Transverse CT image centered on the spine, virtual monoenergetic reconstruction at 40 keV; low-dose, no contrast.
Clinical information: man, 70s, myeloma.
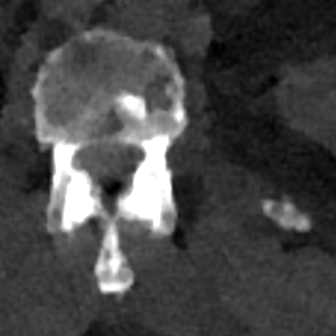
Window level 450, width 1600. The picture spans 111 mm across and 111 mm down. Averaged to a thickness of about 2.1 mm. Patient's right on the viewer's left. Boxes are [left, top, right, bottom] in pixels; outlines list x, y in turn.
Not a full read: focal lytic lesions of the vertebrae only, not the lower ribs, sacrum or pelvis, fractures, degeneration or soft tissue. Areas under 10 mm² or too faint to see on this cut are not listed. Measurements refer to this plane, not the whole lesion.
The slice lies in the thoracic and lumbar spine.
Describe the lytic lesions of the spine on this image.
[{"label": "focal lytic lesion", "size": "1.0 x 0.7 cm", "location": "outline [74, 41, 85, 46, 93, 46, 95, 60, 88, 61, 84, 65, 72, 62]"},
{"label": "focal lytic lesion", "size": "0.9 x 0.6 cm", "location": "outline [111, 108, 114, 109, 123, 127, 114, 133, 104, 133, 104, 123]"},
{"label": "focal lytic lesion", "size": "0.4 x 0.3 cm", "location": "[142, 50, 152, 62]"},
{"label": "focal lytic lesion", "size": "1.2 x 0.9 cm", "location": "outline [159, 75, 165, 75, 170, 79, 165, 85, 165, 94, 171, 102, 166, 110, 161, 107, 149, 109, 148, 100, 145, 97, 145, 88]"}]